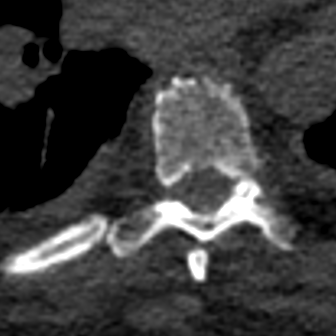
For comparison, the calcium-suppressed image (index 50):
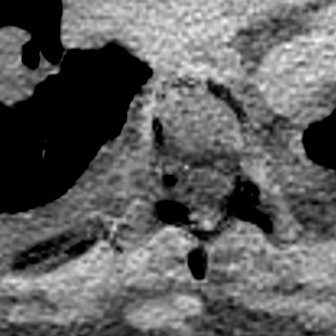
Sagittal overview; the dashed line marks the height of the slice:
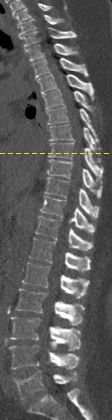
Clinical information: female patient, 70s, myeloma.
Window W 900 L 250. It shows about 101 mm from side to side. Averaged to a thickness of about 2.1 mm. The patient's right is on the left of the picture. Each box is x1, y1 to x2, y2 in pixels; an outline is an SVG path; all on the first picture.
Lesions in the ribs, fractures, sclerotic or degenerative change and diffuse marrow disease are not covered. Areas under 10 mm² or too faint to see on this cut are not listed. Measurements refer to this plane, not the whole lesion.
First image: transverse CT image centered on the spine, standard (polyenergetic) image; low-dose, no contrast.
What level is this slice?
Levels in the slice: T6 and T7.
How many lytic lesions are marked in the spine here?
Two lytic lesions.
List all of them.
6 x 4 mm lytic lesion, at x1=182 y1=140 x2=197 y2=155.
6 x 5 mm lytic lesion, at x1=201 y1=94 x2=220 y2=109.